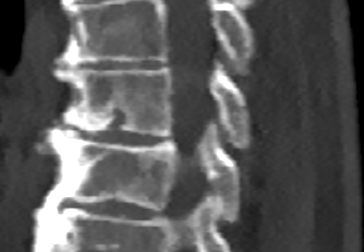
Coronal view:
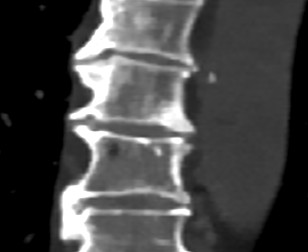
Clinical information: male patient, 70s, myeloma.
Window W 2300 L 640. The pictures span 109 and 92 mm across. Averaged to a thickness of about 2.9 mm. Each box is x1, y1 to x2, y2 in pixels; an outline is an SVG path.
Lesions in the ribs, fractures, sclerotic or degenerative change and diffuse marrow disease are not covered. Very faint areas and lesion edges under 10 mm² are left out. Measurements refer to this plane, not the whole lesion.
Sagittal and coronal CT close-ups of one vertebra, 40 keV virtual monoenergetic image; non-contrast, dual-layer spectral CT.
Region: thoracic spine.
Centered on T6. Neighbors in view: T5, T7 and T8.
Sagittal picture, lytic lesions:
| Finding | Size | Location |
|---|---|---|
| osteolytic lesion | 9 x 6 mm | x1=90 y1=78 x2=112 y2=105 |
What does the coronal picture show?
| Label | Size on this cut | Position |
|---|---|---|
| osteolytic lesion | 9 x 6 mm | x1=154 y1=74 x2=173 y2=102 |
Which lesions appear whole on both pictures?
Sagittal x1=90 y1=78 x2=112 y2=105 matches coronal x1=154 y1=74 x2=173 y2=102; AP 7 mm, transverse 6 mm, craniocaudal 8 mm.